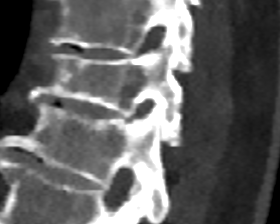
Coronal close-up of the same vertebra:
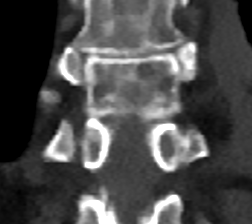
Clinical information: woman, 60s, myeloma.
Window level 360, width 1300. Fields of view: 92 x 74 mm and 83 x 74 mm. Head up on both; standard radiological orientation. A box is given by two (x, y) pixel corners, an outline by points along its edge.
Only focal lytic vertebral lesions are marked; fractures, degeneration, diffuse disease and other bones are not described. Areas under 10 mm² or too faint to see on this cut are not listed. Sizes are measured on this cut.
Two enlarged CT reformats of a vertebra, sagittal then coronal, 40 keV virtual monoenergetic image; non-contrast, dual-layer spectral CT.
Region: thoracic spine.
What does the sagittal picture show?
Lytic lesion, 1.4 x 0.8 cm, outline (131, 67) (140, 67) (141, 73) (146, 76) (147, 80) (138, 86) (138, 90) (128, 101) (128, 105) (119, 105) (121, 98) (108, 96) (108, 94) (119, 92) (123, 86) (135, 78) (134, 75) (128, 74).
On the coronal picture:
Partly shown lytic lesion, at (135, 0)-(147, 13). Lytic lesion, 1.4 x 0.7 cm, at (151, 2)-(175, 41). Lytic lesion, 0.9 x 0.6 cm, at (93, 80)-(113, 105). Lytic lesion, 0.6 x 0.5 cm, in 2 parts (size of the first), (135, 64)-(153, 79) and (158, 77)-(171, 90). Lytic lesion, 0.6 x 0.5 cm, at (160, 139)-(174, 156).
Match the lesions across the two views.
The lesion at (108, 67)-(147, 106) (sagittal) is the one at (93, 80)-(113, 105) (coronal): 13 mm front to back, 7 mm side to side, 13 mm tall.